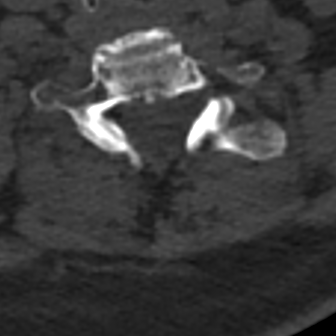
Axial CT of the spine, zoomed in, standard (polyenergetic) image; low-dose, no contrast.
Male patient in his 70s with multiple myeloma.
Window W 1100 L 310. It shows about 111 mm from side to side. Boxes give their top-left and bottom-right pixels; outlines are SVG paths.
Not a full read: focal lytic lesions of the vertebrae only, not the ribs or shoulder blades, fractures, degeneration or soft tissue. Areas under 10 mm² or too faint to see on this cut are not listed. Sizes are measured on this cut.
The slice lies in the cervical and thoracic spine.
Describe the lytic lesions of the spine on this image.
7 x 6 mm focal lytic lesion, in 2 parts (size of the first), x1=87 y1=81 x2=106 y2=100 and x1=99 y1=68 x2=109 y2=79.
Total: one focal lytic lesion.